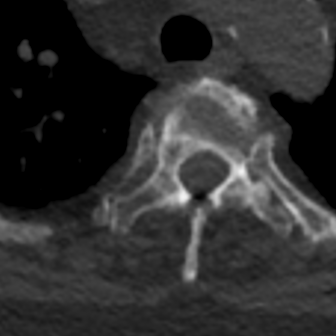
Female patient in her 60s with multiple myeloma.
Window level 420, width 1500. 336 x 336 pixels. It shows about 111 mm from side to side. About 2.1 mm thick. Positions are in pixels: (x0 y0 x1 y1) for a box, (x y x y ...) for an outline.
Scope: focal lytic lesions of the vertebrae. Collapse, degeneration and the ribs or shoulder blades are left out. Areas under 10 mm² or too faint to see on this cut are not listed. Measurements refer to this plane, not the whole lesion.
Axial CT of the spine, zoomed in, conventional image; low-dose technique without contrast.
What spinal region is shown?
Thoracic spine.
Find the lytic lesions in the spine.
No lytic lesion was outlined on this cut.